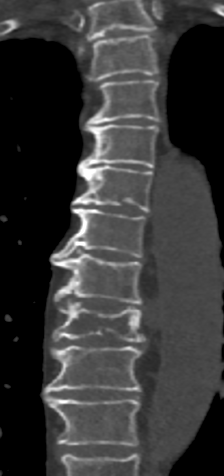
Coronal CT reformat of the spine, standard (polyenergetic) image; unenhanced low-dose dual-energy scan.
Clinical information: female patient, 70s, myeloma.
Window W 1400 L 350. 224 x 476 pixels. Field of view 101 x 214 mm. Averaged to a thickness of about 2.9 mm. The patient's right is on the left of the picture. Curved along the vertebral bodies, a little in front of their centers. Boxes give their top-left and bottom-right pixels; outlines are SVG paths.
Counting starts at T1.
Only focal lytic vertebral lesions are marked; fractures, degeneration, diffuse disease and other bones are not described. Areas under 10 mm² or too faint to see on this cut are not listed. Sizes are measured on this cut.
Levels shown: T1 to T11.
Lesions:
| Label | Size on this cut | Position |
|---|---|---|
| focal lytic lesion | 1.0 x 0.6 cm | x1=113 y1=8 x2=132 y2=23 |
| focal lytic lesion | 0.8 x 0.5 cm | x1=133 y1=187 x2=145 y2=204 |
| focal lytic lesion | 0.6 x 0.4 cm | x1=121 y1=286 x2=130 y2=297 |
| focal lytic lesion | 2.9 x 1.0 cm | x1=65 y1=314 x2=127 y2=337 |
| focal lytic lesion | 1.0 x 0.8 cm | x1=105 y1=351 x2=125 y2=369 |
| focal lytic lesion | partly visible | x1=102 y1=461 x2=132 y2=475 |